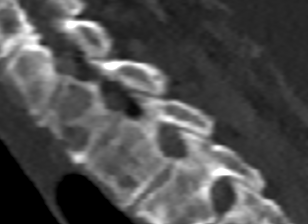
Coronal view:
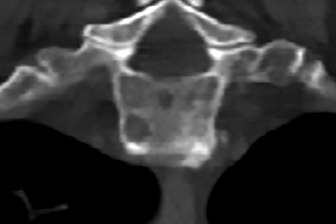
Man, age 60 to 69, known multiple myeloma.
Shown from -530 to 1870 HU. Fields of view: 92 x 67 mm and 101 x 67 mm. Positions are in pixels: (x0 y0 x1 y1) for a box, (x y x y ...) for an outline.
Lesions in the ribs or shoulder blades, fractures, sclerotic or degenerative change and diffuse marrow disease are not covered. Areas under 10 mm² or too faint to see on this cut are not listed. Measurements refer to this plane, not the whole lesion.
Spine CT, one level in sagittal and coronal reformats, monoenergetic 40 keV image; low-dose technique without contrast.
Region: cervical and thoracic spine.
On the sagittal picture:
Partly visible focal lytic lesion, at (0 16 15 33). Focal lytic lesion, 9 x 7 mm, outline (65 125 82 127 86 131 87 143 83 148 69 147 62 129). 6 x 4 mm focal lytic lesion, at (117 175 136 188). Focal lytic lesion, partly visible, at (173 207 194 223).
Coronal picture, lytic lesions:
Focal lytic lesion, 9 x 7 mm, outline (130 115 144 119 151 134 141 139 130 137 123 128 123 122).
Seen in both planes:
The lesion at (62 125 87 149) (sagittal) is the one at (123 115 151 139) (coronal).